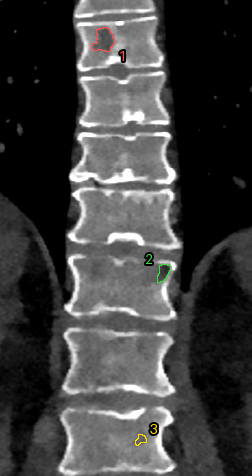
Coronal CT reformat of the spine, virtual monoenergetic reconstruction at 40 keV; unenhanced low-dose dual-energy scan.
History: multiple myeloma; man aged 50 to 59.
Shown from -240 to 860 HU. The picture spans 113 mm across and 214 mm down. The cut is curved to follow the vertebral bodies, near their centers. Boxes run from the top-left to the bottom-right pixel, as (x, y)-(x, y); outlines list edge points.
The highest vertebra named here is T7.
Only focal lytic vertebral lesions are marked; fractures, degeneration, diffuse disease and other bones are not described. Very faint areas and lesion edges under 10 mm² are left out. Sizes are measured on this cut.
The image shows T7 to L2.
Levels:
T7: (75, 0)-(154, 17); T8: (77, 16)-(163, 71); T9: (79, 72)-(170, 126); T10: (71, 133)-(174, 182); T11: (69, 188)-(180, 248); T12: (66, 255)-(176, 319); L1: (62, 329)-(174, 395); L2: (58, 408)-(174, 474)
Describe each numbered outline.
1. Focal osteolytic lesion, 11 x 9 mm, at (92, 28)-(113, 50).
2. 9 x 4 mm focal osteolytic lesion, at (158, 265)-(169, 281).
3. 5 x 4 mm focal osteolytic lesion, at (136, 435)-(145, 444).